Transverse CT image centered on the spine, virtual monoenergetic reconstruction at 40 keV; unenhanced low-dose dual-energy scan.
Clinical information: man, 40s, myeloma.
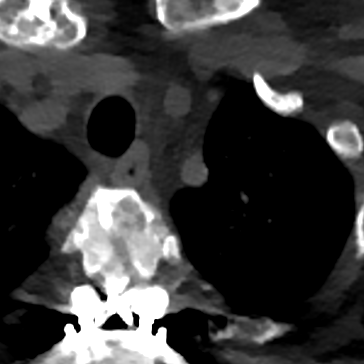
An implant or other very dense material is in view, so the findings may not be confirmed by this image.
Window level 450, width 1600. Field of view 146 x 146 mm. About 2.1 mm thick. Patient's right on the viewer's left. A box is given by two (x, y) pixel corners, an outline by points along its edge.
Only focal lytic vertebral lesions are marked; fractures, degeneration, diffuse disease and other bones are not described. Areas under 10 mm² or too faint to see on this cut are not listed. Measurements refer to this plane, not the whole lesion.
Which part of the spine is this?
Region: thoracic spine.
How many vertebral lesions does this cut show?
No lytic lesion was outlined on this cut.